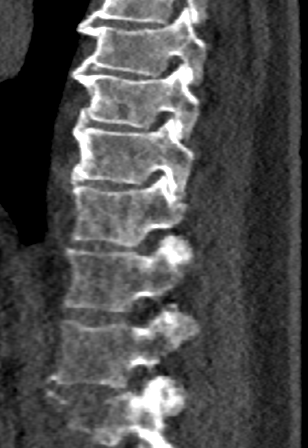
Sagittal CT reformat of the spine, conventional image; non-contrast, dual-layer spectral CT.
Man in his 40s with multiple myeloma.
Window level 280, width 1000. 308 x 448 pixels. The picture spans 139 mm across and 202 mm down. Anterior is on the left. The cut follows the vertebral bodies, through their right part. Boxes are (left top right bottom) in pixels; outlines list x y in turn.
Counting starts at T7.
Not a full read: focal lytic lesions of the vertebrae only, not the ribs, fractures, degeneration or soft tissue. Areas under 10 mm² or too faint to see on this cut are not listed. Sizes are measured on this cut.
Levels shown: T7 to L2.
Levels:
T7: (86 0 207 22)
T8: (76 8 207 82)
T9: (73 65 198 137)
T10: (71 119 194 197)
T11: (71 176 192 263)
T12: (62 236 183 311)
L1: (49 309 198 414)
L2: (47 376 172 447)
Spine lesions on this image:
Focal lytic lesion, 7 x 4 mm, at (119 104 127 117). Focal lytic lesion, 5 x 4 mm, at (128 148 136 157). Focal lytic lesion, 8 x 7 mm, at (99 220 114 236). 12 x 5 mm focal lytic lesion, at (120 195 131 219). 11 x 6 mm focal lytic lesion, at (145 202 165 217). 6 x 4 mm focal lytic lesion, at (71 289 82 299). Focal lytic lesion, 11 x 9 mm, at (86 358 107 377). Focal lytic lesion, 26 x 11 mm, at (50 403 108 427).
Total: eight focal lytic lesions. The largest measures 26 x 11 mm.